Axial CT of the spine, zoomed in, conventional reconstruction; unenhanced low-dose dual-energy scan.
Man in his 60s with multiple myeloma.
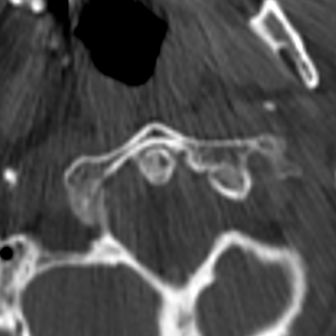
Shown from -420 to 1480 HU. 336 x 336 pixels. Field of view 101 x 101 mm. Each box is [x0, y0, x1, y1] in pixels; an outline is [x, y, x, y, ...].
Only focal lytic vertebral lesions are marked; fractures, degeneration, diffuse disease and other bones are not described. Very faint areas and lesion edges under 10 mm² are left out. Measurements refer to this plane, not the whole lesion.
The slice cuts parts of C1 and C2.
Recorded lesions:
No lytic lesion was outlined on this cut.